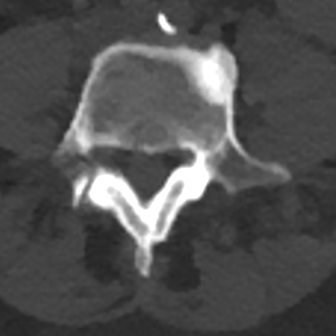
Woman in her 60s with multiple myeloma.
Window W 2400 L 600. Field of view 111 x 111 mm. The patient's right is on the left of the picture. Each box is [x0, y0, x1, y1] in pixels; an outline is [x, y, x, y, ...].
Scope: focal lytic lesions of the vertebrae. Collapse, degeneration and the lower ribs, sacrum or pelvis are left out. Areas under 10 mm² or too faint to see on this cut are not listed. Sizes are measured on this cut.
Transverse CT image centered on the spine, virtual monoenergetic reconstruction at 40 keV; non-contrast, dual-layer spectral CT.
Lumbar spine.
This is L5.
Vertebra: [58, 43, 288, 273].
Spine lesions on this image:
No lytic lesion was outlined on this cut.